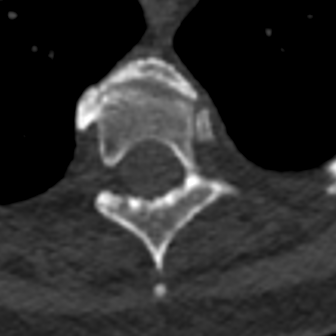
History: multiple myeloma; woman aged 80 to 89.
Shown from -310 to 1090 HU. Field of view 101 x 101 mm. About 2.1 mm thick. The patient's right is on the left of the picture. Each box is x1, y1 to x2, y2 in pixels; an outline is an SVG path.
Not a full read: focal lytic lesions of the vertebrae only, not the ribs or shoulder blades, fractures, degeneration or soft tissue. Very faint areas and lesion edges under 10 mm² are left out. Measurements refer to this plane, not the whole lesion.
Spine CT, axial close-up, conventional reconstruction; unenhanced low-dose dual-energy scan.
Thoracic spine.
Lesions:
5 by 4 mm focal osteolytic lesion, at x1=104 y1=138 x2=118 y2=152.
In all, one focal osteolytic lesion on this image.